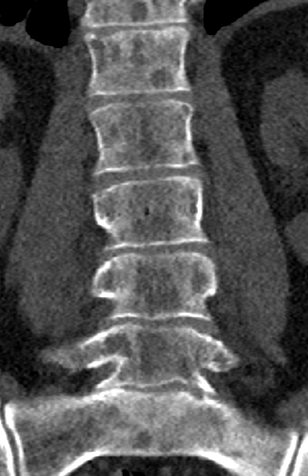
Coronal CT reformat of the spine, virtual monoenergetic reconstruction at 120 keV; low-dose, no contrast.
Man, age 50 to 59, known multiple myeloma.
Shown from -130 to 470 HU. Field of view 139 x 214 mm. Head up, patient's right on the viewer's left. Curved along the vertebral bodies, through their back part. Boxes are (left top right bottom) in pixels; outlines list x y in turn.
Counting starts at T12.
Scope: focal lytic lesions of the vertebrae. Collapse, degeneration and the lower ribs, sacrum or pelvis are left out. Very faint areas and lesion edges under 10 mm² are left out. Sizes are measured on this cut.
Vertebrae in view: T12 to L5.
Recorded lesions:
Lytic lesion, 9 by 5 mm, at (90 38 105 55). Lytic lesion, 10 by 8 mm, at (149 69 170 87). 19 by 9 mm lytic lesion, outline (147 120 150 124 148 130 152 132 150 139 156 144 156 158 150 161 137 159 137 144 143 136 141 134 141 121 144 121 144 125 146 126). Lytic lesion, 16 by 10 mm, outline (166 206 166 215 168 218 172 218 174 228 170 225 170 232 164 231 161 234 157 231 156 227 153 227 151 215 145 215 145 208 149 213 158 216 165 212). Lytic lesion, 28 by 19 mm, seen as 2 separate areas, of which the first was measured, outline (140 259 143 259 151 269 162 269 170 273 169 278 164 281 164 285 163 274 158 275 157 291 168 293 174 285 179 298 178 307 166 308 152 315 145 312 147 307 145 298 137 296 137 293 133 291 136 285 137 261) and (126 298 138 312). Lytic lesion, 20 by 13 mm, seen as 2 separate areas, of which the first was measured, outline (140 331 143 331 145 335 147 332 158 334 162 337 166 345 164 352 157 349 155 354 150 355 150 364 158 366 151 369 149 374 146 374 139 368 141 365 141 358 139 355 143 342 137 337 137 334) and outline (123 334 125 334 125 340 129 342 131 356 126 356 121 347 112 353 108 353 106 347 108 337). Lytic lesion, 10 by 5 mm, at (178 357 189 378).
Total: seven lytic lesions. Largest: 28 by 19 mm.